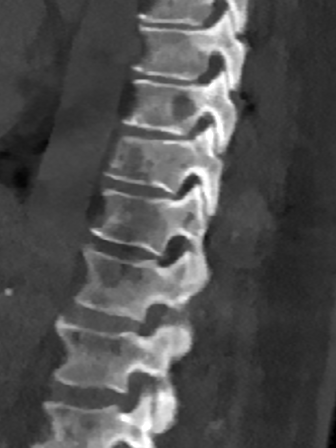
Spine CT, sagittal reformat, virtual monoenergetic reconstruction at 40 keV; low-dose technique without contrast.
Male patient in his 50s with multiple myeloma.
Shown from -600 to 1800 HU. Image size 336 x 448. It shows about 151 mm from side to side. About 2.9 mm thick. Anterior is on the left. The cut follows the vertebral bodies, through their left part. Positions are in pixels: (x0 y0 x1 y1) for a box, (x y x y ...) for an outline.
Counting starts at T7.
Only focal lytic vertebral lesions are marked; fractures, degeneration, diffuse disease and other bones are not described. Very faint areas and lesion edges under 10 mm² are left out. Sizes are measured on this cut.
The image shows T7 to L2.
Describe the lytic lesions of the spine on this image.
12 by 10 mm focal lytic lesion, at (172 92 193 118).
16 by 9 mm focal lytic lesion, outline (131 148 138 148 138 153 142 157 137 171 149 176 149 179 136 179 129 176 129 170 124 165 129 157 129 149).
6 by 5 mm focal lytic lesion, at (126 228 136 240).
6 by 4 mm focal lytic lesion, at (70 332 79 342).
7 by 6 mm focal lytic lesion, at (109 341 121 354).
5 by 3 mm focal lytic lesion, at (64 426 71 435).